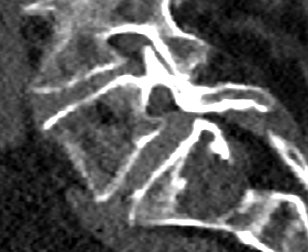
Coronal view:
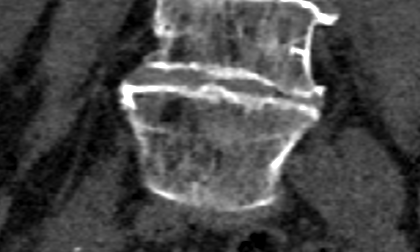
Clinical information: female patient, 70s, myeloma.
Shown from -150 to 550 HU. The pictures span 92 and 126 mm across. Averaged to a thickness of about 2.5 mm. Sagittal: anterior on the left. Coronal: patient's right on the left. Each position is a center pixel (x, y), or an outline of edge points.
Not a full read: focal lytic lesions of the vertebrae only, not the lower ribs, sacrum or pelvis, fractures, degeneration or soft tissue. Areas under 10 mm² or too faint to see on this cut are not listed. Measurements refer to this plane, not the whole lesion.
Spine CT, one level in sagittal and coronal reformats, conventional reconstruction; low-dose technique without contrast.
Lumbar spine.
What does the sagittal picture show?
Osteolytic lesion, 7 mm, at center (104, 113).
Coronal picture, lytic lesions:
- Osteolytic lesion, 7 mm, at center (179, 49).
- Osteolytic lesion, 8 mm, at center (171, 110).
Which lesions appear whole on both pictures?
The lesion at center (104, 113) (sagittal) is the one at center (171, 110) (coronal): 6 mm front to back, 7 mm side to side, 7 mm tall.